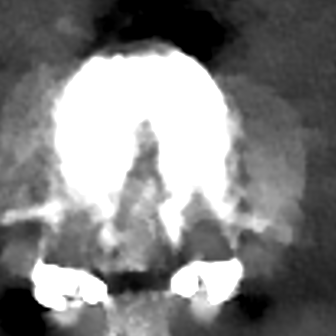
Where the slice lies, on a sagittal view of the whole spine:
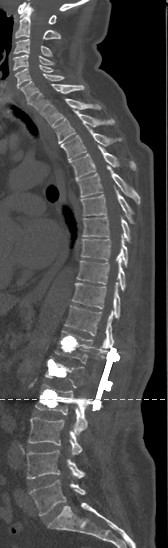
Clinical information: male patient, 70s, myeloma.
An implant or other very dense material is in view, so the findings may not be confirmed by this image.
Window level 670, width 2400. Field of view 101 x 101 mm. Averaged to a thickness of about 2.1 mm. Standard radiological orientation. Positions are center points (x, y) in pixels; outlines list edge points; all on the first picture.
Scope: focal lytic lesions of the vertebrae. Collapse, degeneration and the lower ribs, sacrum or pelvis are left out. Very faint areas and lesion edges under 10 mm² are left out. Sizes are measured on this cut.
Top picture: axial CT slice, enlarged on the vertebra, 40 keV virtual monoenergetic image; low-dose, no contrast.
This is L2.
Spine lesions on this image:
No lytic lesion was outlined on this cut.